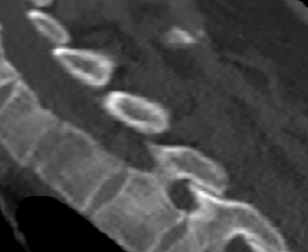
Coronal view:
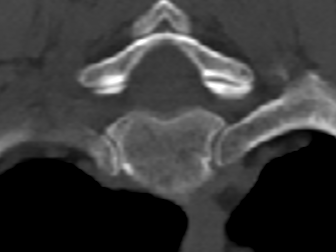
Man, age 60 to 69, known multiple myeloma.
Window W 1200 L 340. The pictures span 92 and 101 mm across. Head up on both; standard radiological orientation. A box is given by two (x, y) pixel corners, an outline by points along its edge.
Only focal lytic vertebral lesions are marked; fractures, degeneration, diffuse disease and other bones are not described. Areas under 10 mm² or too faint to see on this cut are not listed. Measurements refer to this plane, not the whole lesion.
Sagittal and coronal CT close-ups of one vertebra, monoenergetic 80 keV image; low-dose technique without contrast.
The pictures show the cervical and thoracic spine.
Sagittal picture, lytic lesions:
- Osteolytic lesion, 16 x 7 mm, outline (68, 133) (81, 137) (85, 145) (66, 161) (59, 172) (60, 178) (48, 178) (45, 172) (47, 162) (56, 157) (56, 146) (69, 143) (66, 136).
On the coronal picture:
- Osteolytic lesion, 21 x 9 mm, at (127, 132)-(195, 162).
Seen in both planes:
Sagittal (45, 133)-(85, 178) matches coronal (127, 132)-(195, 162).